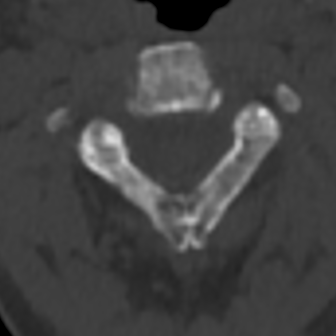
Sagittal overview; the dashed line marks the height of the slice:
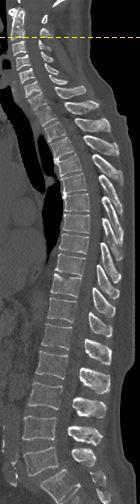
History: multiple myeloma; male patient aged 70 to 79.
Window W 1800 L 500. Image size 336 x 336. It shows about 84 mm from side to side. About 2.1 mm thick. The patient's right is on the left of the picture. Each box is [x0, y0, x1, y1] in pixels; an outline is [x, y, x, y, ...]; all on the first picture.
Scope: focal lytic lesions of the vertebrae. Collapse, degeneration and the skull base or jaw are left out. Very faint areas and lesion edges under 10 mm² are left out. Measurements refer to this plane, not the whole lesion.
First image: axial CT of the spine, zoomed in, standard (polyenergetic) image; low-dose technique without contrast.
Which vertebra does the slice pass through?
The slice cuts parts of C2 and C3.
C2 lies at [47, 42, 300, 250].
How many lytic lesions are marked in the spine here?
No focal lytic lesion is marked on this image.